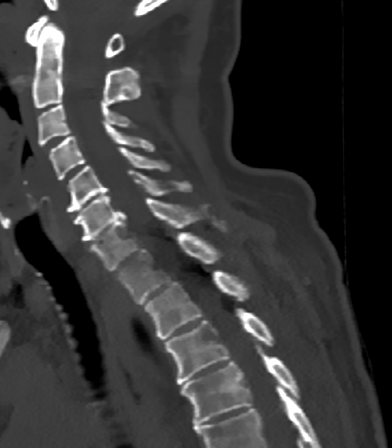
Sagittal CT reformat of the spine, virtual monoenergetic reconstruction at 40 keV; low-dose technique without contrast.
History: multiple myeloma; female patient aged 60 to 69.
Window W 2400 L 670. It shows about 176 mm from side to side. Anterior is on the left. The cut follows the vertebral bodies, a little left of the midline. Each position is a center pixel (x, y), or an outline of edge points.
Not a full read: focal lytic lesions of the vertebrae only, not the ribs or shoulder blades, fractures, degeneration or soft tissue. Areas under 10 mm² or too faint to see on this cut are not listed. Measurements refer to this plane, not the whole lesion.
Vertebrae in view: C1 to T5.
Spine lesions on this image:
[{"label": "focal osteolytic lesion", "size": "5 x 4 mm", "location": "center (208, 334)"}]